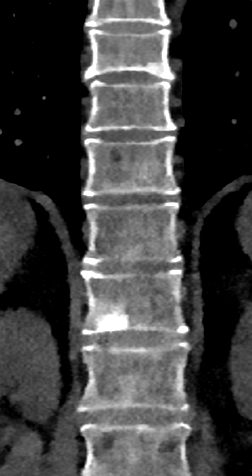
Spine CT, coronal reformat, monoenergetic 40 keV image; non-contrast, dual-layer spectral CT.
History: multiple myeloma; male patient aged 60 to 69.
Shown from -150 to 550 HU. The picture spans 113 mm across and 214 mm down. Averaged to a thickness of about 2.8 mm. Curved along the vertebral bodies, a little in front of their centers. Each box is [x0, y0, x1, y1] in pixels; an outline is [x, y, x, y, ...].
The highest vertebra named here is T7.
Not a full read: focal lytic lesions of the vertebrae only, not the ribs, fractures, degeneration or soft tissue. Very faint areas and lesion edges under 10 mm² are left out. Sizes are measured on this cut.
Levels shown: T7 to L2.
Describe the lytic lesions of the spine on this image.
0.6 x 0.4 cm osteolytic lesion, at [110, 152, 120, 160].
0.8 x 0.6 cm osteolytic lesion, at [100, 432, 115, 449].
0.9 x 0.4 cm osteolytic lesion, at [158, 443, 176, 451].